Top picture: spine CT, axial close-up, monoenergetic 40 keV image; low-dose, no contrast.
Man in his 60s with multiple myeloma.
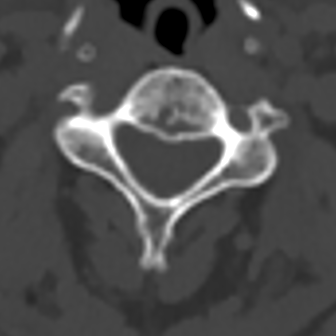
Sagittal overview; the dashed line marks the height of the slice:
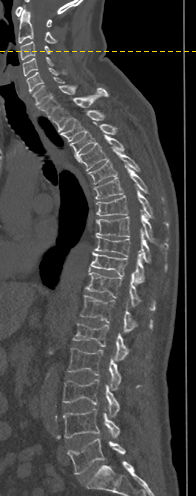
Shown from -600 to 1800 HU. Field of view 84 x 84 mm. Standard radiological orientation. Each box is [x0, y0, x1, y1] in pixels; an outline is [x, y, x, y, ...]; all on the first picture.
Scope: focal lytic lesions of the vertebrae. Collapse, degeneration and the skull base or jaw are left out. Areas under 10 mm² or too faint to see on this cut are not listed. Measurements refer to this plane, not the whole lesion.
This is C3.
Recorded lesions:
11 mm osteolytic lesion, outline [164, 106, 169, 111, 166, 118, 168, 124, 183, 121, 195, 125, 196, 130, 171, 134, 156, 127, 159, 110].
Summary: one osteolytic lesion.